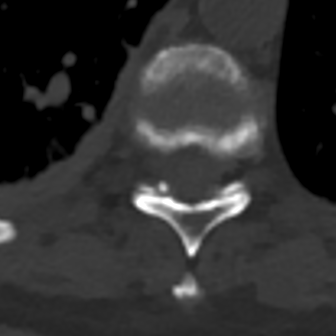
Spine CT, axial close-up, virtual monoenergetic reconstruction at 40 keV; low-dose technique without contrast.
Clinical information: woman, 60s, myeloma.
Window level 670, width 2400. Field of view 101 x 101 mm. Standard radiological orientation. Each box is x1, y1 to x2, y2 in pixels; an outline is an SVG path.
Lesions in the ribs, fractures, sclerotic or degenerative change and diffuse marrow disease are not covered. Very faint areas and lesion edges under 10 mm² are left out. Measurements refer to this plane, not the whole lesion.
The slice lies in the thoracic spine.
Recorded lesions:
Focal osteolytic lesion, 10 x 6 mm, at x1=182 y1=212 x2=213 y2=232.
Total: one focal osteolytic lesion.